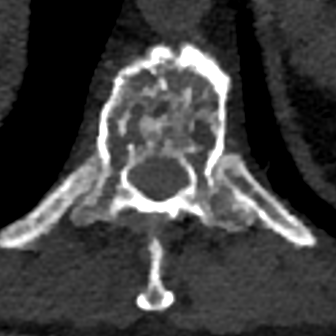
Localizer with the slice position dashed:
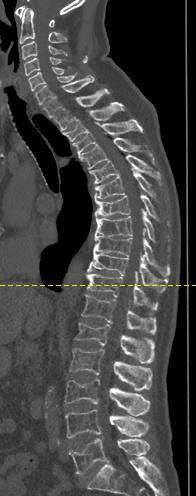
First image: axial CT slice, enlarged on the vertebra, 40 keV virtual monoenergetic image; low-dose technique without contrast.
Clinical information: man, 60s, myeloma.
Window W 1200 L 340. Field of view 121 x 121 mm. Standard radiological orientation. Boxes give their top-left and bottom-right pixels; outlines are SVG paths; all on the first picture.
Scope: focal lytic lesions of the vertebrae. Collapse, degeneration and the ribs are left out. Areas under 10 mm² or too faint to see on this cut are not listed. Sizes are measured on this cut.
Levels in the slice: T10 and T11.
The vertebra's cross-section is at x1=70 y1=47 x2=253 y2=230.
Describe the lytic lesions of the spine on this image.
| Finding | Size | Location |
|---|---|---|
| focal lytic lesion | 36 x 14 mm | seen as 5 separate areas, of which the first was measured, outline M123 100L126 108L116 120L117 131L122 136L126 132L127 121L132 115L131 108L141 104L144 111L136 125L144 137V143L126 145L128 154L125 165L117 174V184L112 197L106 198L105 183L113 172L108 151V118L113 115V110Z, outline M173 69L179 71L187 69L197 76L203 77L218 98L217 108L212 111L209 106H203L195 111L192 108V90L190 87H184L178 95L171 92L164 75L165 72Z, outline M198 118L209 124L215 138V145L207 151V159L202 169L206 183L203 187L197 183V173L186 158L187 153H194L199 148L186 134L184 127L192 131L194 122Z, x1=129 y1=69 x2=155 y2=91 and x1=151 y1=101 x2=169 y2=116 |